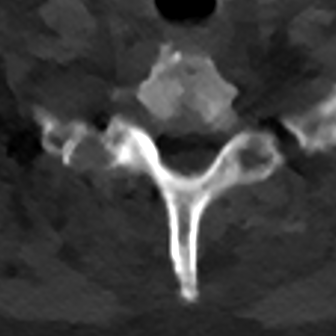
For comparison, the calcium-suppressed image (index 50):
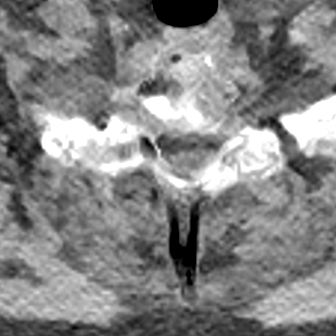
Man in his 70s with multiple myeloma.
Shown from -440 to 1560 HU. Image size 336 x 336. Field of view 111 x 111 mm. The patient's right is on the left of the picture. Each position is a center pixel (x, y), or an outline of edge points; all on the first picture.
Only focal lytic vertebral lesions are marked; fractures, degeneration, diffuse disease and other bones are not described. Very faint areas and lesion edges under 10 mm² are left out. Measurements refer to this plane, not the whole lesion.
Top picture: axial CT slice, enlarged on the vertebra, monoenergetic 40 keV image; low-dose, no contrast.
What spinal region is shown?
Region: cervical and thoracic spine.
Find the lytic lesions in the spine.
No lytic lesion is recorded on this cut.